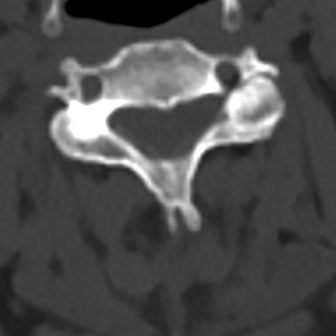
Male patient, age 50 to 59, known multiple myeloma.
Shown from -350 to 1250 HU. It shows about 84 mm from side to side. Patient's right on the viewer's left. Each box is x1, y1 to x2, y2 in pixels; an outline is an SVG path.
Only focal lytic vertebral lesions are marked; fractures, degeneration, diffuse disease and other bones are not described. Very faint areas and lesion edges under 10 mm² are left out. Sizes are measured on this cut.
Spine CT, axial close-up, 40 keV virtual monoenergetic image; low-dose, no contrast.
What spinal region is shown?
Region: cervical spine.
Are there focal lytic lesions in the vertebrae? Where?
No focal lytic lesion is marked on this image.